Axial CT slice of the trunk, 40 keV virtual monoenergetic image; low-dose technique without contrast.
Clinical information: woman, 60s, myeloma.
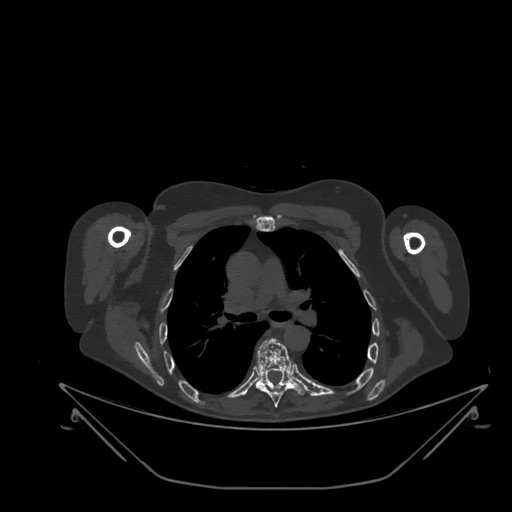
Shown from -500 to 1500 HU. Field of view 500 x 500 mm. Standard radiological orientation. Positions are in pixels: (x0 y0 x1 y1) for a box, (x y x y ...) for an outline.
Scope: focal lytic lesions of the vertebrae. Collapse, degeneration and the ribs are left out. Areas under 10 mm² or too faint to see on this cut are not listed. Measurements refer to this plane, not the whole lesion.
Region: thoracic spine.
Spine lesions on this image:
Focal lytic lesion, 13 x 7 mm, seen as 4 separate areas, of which the first was measured, (268 344 280 350), (270 365 277 367), (266 352 270 356) and (260 357 264 360). Focal lytic lesion, 7 x 5 mm, at (280 350 284 355). 5 x 3 mm focal lytic lesion, at (285 360 288 364).
Summary: three focal lytic lesions. The largest measures 13 x 7 mm.